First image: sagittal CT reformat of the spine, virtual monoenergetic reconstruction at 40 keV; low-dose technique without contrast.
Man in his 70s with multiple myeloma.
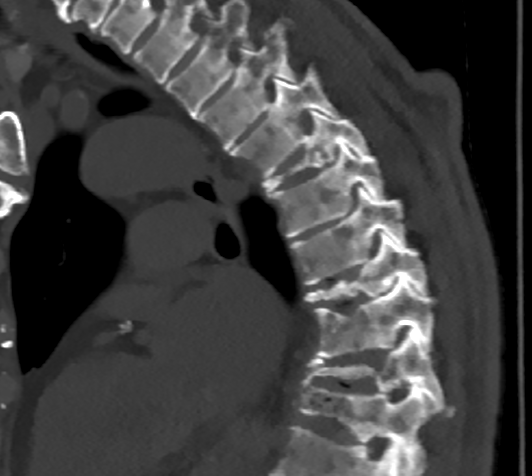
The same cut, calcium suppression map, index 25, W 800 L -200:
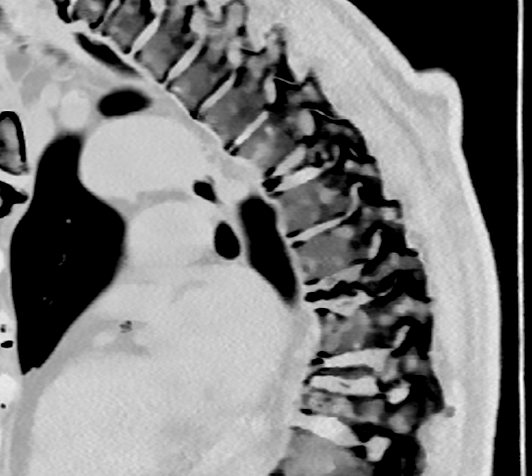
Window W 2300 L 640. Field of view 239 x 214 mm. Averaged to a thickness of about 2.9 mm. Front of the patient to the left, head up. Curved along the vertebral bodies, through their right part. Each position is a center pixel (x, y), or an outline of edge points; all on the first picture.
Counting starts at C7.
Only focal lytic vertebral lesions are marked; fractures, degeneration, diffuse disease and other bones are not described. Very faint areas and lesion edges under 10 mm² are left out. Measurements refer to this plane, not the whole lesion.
The image shows C7 to L1.
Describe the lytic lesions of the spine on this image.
[{"label": "focal osteolytic lesion", "size": "9 by 6 mm", "location": "center (260, 152)"},
{"label": "focal osteolytic lesion", "size": "7 by 6 mm", "location": "center (311, 264)"},
{"label": "focal osteolytic lesion", "size": "9 by 6 mm", "location": "center (343, 233)"},
{"label": "focal osteolytic lesion", "size": "5 by 3 mm", "location": "center (386, 319)"},
{"label": "focal osteolytic lesion", "size": "6 by 4 mm", "location": "center (411, 365)"},
{"label": "focal osteolytic lesion", "size": "5 by 4 mm", "location": "center (294, 454)"}]